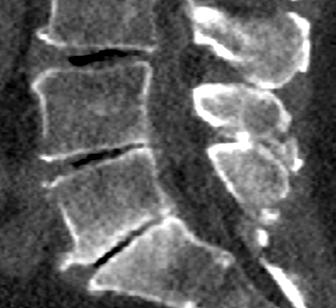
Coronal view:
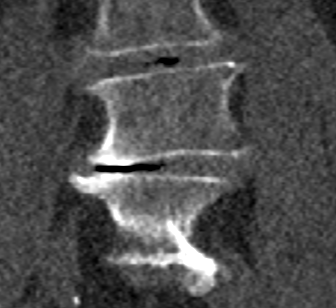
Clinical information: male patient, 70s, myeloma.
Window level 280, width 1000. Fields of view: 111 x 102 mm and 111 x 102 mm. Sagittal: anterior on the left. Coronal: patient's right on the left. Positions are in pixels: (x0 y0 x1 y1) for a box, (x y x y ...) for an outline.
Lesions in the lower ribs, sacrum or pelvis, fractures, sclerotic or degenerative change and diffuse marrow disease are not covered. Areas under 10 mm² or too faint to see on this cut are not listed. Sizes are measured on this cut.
Spine CT, one level in sagittal and coronal reformats, conventional image; unenhanced low-dose dual-energy scan.
Region: lumbar spine.
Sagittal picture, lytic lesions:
No lytic lesion is recorded on this cut.
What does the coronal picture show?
No lytic lesion was outlined on this cut.